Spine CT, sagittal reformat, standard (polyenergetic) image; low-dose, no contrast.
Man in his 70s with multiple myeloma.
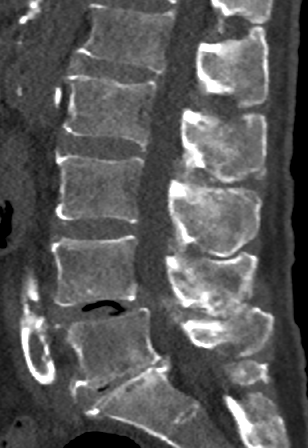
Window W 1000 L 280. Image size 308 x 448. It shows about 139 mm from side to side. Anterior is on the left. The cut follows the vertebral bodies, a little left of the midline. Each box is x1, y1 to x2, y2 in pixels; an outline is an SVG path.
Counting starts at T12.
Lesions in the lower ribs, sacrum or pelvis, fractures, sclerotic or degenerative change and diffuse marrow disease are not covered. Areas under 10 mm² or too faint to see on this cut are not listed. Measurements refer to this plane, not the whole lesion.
Levels shown: T12 to L5.
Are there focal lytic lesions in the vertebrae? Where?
No focal lytic lesion is marked on this image.